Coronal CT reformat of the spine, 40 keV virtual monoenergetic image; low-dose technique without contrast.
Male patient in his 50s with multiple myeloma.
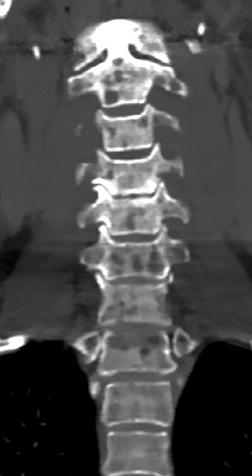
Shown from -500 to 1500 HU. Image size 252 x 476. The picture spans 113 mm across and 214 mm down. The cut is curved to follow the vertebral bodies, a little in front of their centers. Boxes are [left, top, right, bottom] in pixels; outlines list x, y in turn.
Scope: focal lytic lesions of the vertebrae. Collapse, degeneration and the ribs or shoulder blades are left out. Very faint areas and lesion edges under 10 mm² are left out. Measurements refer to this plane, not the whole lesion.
Levels shown: C1 to T3.
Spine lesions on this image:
| Finding | Size | Location |
|---|---|---|
| focal osteolytic lesion | 7 by 6 mm | in 2 parts (size of the first), [105, 91, 117, 103] and [115, 71, 121, 82] |
| focal osteolytic lesion | 5 by 3 mm | [105, 169, 112, 178] |
| focal osteolytic lesion | 6 by 4 mm | [126, 216, 134, 229] |
| focal osteolytic lesion | 12 by 7 mm | in 3 parts (size of the first), [148, 246, 162, 272], [133, 256, 142, 270] and [111, 254, 123, 264] |
| focal osteolytic lesion | 8 by 3 mm | [120, 307, 136, 314] |
| focal osteolytic lesion | 6 by 4 mm | in 2 parts (size of the first), [147, 336, 159, 344] and [139, 349, 149, 357] |
| focal osteolytic lesion | 8 by 5 mm | [108, 405, 119, 420] |
| focal osteolytic lesion | 8 by 5 mm | [109, 460, 125, 470] |